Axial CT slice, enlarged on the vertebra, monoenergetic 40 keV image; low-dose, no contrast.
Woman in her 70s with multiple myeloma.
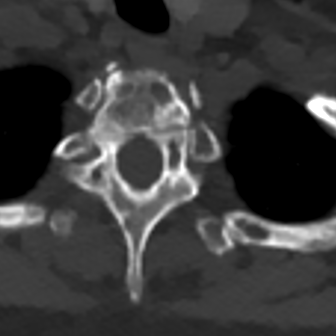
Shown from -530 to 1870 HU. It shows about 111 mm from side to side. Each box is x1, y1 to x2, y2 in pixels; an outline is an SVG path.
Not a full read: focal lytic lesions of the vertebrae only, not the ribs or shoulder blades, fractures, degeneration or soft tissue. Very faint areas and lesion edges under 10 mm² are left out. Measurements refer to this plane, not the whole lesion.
The slice lies in the thoracic spine.
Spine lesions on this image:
Osteolytic lesion, 8 mm, at x1=169 y1=142 x2=180 y2=164.
In all, one osteolytic lesion on this image.